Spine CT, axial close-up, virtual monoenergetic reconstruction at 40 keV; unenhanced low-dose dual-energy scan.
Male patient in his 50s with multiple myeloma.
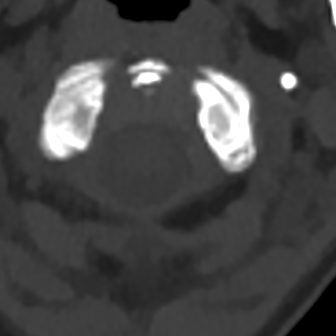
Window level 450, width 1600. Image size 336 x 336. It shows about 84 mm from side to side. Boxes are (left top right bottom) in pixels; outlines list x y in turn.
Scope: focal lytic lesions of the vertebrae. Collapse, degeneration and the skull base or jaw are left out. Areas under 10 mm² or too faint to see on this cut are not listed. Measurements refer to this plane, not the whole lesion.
Level: C1.
Findings:
No lytic lesion is recorded on this cut.